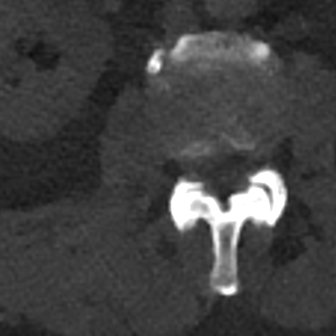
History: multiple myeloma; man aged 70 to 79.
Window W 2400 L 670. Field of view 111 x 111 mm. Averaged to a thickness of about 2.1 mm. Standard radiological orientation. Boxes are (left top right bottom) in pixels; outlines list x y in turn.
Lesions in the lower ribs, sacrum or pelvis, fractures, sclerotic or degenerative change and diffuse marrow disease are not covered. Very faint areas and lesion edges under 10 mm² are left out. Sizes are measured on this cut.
Axial CT of the spine, zoomed in, 40 keV virtual monoenergetic image; low-dose technique without contrast.
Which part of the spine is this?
The slice lies in the lumbar spine.
The slice cuts parts of L1 and L2.
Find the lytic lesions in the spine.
No lytic lesion was outlined on this cut.